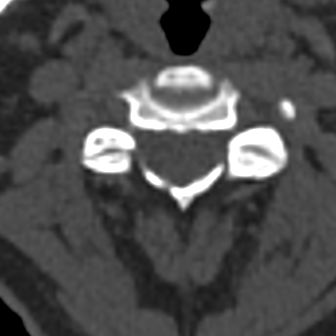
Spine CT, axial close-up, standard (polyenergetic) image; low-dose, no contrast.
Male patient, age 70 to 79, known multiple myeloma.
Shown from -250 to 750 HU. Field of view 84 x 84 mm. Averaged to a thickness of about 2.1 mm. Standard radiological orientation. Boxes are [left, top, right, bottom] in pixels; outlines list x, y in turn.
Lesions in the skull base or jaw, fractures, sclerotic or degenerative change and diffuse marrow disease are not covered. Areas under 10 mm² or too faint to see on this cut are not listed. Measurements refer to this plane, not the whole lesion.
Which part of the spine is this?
Region: cervical spine.
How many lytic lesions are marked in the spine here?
No focal lytic lesion is marked on this image.